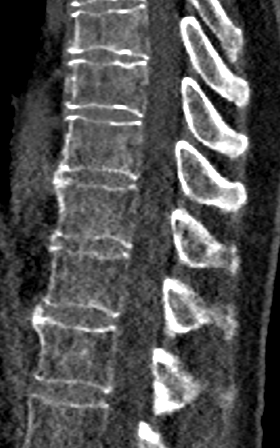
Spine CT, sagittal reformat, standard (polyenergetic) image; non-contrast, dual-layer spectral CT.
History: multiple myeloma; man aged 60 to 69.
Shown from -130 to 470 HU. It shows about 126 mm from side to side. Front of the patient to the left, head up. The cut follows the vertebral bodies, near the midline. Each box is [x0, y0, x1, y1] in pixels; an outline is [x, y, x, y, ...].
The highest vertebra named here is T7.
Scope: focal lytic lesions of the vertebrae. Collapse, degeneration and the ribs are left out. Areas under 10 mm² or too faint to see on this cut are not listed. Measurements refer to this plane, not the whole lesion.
Vertebrae in view: T7 to L2.
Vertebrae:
T7: [71, 0, 242, 60]
T8: [69, 4, 248, 105]
T9: [66, 60, 246, 156]
T10: [56, 116, 244, 209]
T11: [52, 176, 238, 272]
T12: [44, 245, 235, 337]
L1: [31, 307, 194, 413]
L2: [23, 394, 166, 447]
Recorded lesions:
[{"label": "lytic lesion", "size": "7 x 4 mm", "location": "[97, 342, 111, 351]"}]